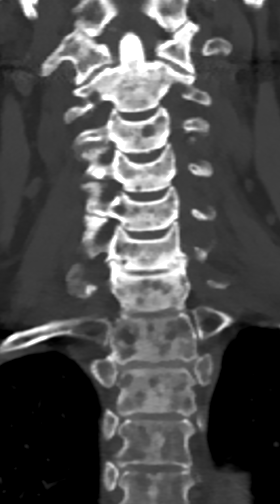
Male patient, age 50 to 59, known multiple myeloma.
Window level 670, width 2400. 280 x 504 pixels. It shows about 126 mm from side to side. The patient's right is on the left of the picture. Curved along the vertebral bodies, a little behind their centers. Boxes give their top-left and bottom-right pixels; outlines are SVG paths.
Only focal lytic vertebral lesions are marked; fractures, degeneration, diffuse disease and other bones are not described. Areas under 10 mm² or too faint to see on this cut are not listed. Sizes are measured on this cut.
Coronal CT reformat of the spine, monoenergetic 40 keV image; low-dose, no contrast.
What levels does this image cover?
The image shows C1 to T4.
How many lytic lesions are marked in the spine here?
Ten lytic lesions.
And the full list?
Lytic lesion, 7 x 5 mm, at x1=142 y1=125 x2=153 y2=136.
Lytic lesion, 6 x 4 mm, at x1=114 y1=205 x2=126 y2=213.
Lytic lesion, 4 x 3 mm, at x1=151 y1=282 x2=160 y2=288.
Lytic lesion, 8 x 7 mm, at x1=118 y1=326 x2=134 y2=343.
Lytic lesion, 7 x 3 mm, at x1=121 y1=347 x2=134 y2=357.
Lytic lesion, 7 x 5 mm, at x1=157 y1=343 x2=170 y2=354.
Lytic lesion, 12 x 8 mm, seen as 2 separate areas, of which the first was measured, x1=166 y1=322 x2=191 y2=339 and x1=184 y1=347 x2=191 y2=357.
Lytic lesion, 7 x 4 mm, seen as 4 separate areas, of which the first was measured, x1=117 y1=374 x2=132 y2=385, x1=173 y1=398 x2=191 y2=409, x1=148 y1=377 x2=157 y2=387 and x1=173 y1=383 x2=185 y2=391.
Lytic lesion, 18 x 13 mm, seen as 2 separate areas, of which the first was measured, x1=119 y1=426 x2=149 y2=459 and x1=161 y1=428 x2=186 y2=460.
Lytic lesion, partly visible, seen as 2 separate areas, outline M174 480H180L179 494L183 501L181 503H157V495L173 494L171 483Z and x1=135 y1=476 x2=150 y2=492.